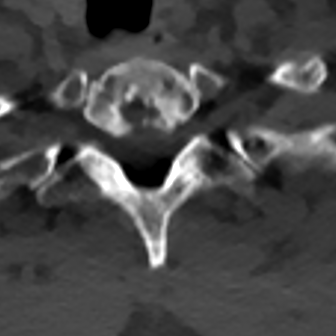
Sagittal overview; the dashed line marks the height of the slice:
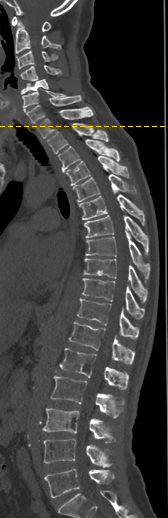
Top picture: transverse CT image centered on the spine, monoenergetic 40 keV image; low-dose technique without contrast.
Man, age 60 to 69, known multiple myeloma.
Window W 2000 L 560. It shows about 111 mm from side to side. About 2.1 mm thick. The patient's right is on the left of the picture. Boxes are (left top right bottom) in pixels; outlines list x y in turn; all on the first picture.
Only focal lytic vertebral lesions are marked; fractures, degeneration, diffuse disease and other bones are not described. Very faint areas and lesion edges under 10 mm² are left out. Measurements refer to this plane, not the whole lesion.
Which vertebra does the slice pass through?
Levels in the slice: T1 and T2.
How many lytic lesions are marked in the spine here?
Three focal osteolytic lesions.
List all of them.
- 8 x 4 mm focal osteolytic lesion, at (102 78 115 100).
- 9 x 7 mm focal osteolytic lesion, at (122 99 148 121).
- 5 x 3 mm focal osteolytic lesion, at (182 94 192 109).